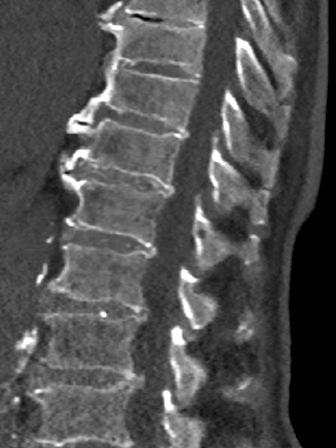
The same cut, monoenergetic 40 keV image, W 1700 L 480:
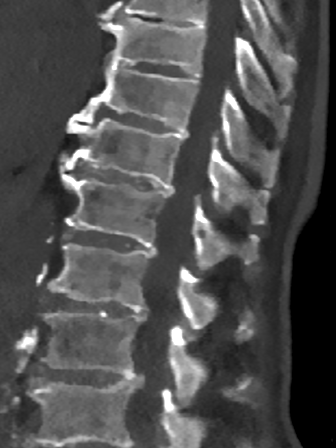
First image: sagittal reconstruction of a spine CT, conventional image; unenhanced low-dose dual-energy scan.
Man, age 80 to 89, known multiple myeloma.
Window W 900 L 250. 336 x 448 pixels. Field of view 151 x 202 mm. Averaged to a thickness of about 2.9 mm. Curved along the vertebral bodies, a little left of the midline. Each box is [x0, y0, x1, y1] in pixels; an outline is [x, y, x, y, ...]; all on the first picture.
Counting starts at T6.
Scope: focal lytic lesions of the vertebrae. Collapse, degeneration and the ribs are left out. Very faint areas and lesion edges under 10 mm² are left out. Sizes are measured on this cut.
Levels shown: T6 to L2.
Recorded lesions:
[{"label": "focal lytic lesion", "size": "8 by 6 mm", "location": "[104, 139, 120, 152]"},
{"label": "focal lytic lesion", "size": "10 by 5 mm", "location": "[84, 188, 102, 203]"}]